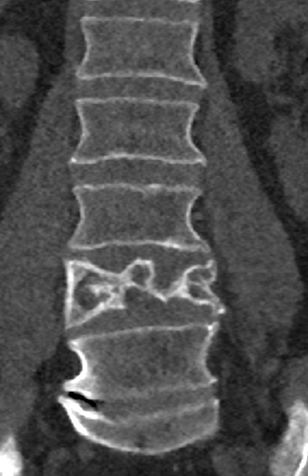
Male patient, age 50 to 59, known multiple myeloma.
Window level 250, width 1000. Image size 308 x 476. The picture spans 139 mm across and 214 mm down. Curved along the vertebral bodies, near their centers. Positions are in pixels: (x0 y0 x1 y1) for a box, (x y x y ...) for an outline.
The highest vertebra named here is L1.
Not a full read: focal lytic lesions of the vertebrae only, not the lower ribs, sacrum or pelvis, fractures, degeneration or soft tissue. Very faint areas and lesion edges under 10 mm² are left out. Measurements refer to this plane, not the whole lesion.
Coronal CT reformat of the spine, conventional image; non-contrast, dual-layer spectral CT.
The image shows L1 to L5.
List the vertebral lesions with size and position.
| Finding | Size | Location |
|---|---|---|
| focal osteolytic lesion | 12 by 7 mm | (157 192 175 214) |
| focal osteolytic lesion | 17 by 10 mm | outline (88 273 94 273 97 277 89 278 80 291 92 294 97 301 92 308 85 309 76 297 76 290 78 283) |
| focal osteolytic lesion | 8 by 6 mm | (132 266 148 283) |
| focal osteolytic lesion | 6 by 3 mm | (189 287 199 296) |